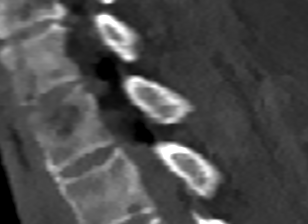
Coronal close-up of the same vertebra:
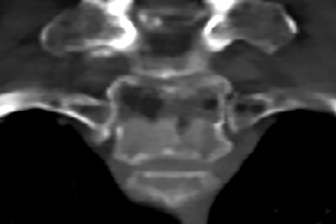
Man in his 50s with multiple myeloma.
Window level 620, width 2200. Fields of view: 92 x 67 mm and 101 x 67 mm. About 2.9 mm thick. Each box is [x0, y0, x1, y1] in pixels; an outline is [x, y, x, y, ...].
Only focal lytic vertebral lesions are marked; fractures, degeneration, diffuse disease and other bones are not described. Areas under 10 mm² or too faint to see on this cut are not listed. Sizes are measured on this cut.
Sagittal and coronal CT close-ups of one vertebra, virtual monoenergetic reconstruction at 40 keV; low-dose, no contrast.
Region: cervical and thoracic spine.
Centered on T1. Also in view: C6, C7 and T2.
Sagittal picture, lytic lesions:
Partly shown lytic lesion, at [20, 0, 52, 16]. Lytic lesion, 7 by 2 mm, at [63, 34, 71, 56]. Lytic lesion, 10 by 5 mm, outline [73, 107, 78, 109, 71, 120, 73, 129, 71, 134, 63, 139, 56, 131, 62, 128, 63, 121, 69, 117, 68, 109].
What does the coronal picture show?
12 by 4 mm lytic lesion, at [150, 39, 190, 52]. Lytic lesion, 14 by 11 mm, at [118, 85, 161, 122]. 15 by 8 mm lytic lesion, outline [211, 96, 217, 101, 216, 108, 205, 110, 199, 106, 192, 107, 189, 112, 190, 126, 179, 133, 176, 124, 179, 114, 185, 109, 182, 103, 194, 99, 200, 102].
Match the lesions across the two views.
The lesion at [63, 34, 71, 56] (sagittal) is the one at [150, 39, 190, 52] (coronal): 2 mm front to back, 12 mm side to side, 7 mm tall.
Sagittal [56, 107, 78, 139] matches coronal [176, 96, 217, 133]; AP 7 mm, transverse 12 mm, craniocaudal 11 mm.